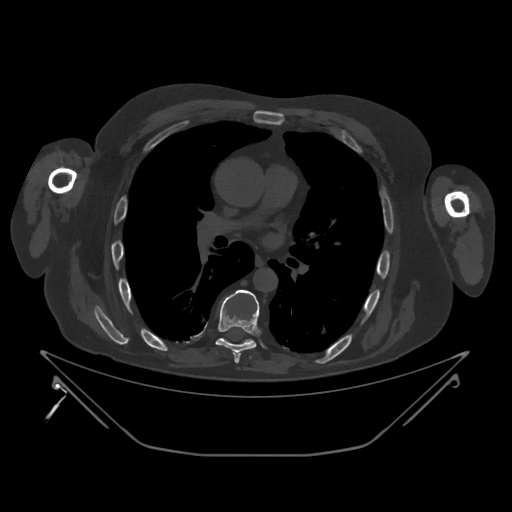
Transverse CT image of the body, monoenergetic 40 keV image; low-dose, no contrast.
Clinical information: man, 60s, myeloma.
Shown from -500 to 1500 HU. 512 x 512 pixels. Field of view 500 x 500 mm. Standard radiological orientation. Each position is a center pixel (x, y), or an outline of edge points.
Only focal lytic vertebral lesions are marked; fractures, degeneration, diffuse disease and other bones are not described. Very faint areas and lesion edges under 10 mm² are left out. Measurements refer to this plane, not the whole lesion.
Thoracic spine.
Levels in the slice: T7 and T8.
Recorded lesions:
Focal lytic lesion, 34 mm, outline (238, 293) (251, 295) (254, 299) (256, 310) (251, 314) (250, 320) (237, 319) (235, 314) (229, 318) (229, 315) (226, 313) (227, 309) (226, 308) (223, 310) (227, 300).
Summary: one focal lytic lesion.